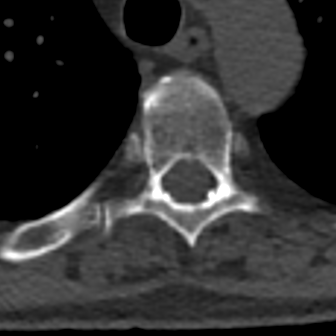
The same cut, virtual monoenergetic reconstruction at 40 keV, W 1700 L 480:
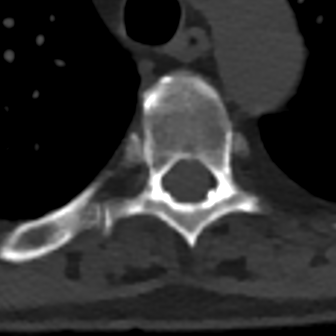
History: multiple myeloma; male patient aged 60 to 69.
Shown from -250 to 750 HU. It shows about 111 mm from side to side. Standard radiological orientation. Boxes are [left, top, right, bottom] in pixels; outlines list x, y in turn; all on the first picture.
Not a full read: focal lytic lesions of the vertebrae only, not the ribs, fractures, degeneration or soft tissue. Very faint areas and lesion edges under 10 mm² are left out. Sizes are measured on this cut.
First image: spine CT, axial close-up, conventional image; unenhanced low-dose dual-energy scan.
Region: thoracic spine.
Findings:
No lytic lesion is recorded on this cut.